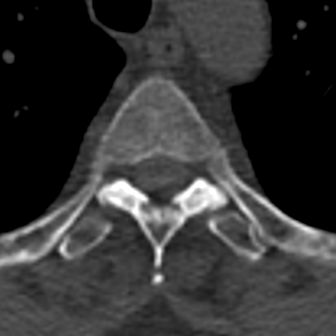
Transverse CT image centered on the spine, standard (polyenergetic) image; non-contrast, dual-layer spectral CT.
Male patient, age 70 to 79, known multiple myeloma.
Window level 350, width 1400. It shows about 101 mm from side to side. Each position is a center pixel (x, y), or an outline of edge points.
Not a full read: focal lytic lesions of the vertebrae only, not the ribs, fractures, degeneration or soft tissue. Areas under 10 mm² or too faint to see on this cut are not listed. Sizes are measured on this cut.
Region: thoracic spine.
Levels in the slice: T4 and T5.
Recorded lesions:
No lytic lesion was outlined on this cut.